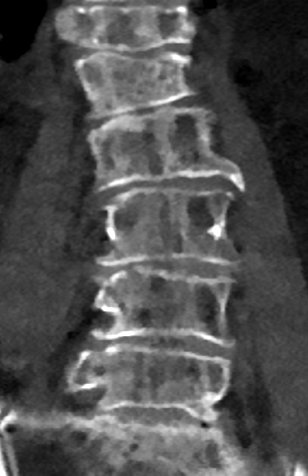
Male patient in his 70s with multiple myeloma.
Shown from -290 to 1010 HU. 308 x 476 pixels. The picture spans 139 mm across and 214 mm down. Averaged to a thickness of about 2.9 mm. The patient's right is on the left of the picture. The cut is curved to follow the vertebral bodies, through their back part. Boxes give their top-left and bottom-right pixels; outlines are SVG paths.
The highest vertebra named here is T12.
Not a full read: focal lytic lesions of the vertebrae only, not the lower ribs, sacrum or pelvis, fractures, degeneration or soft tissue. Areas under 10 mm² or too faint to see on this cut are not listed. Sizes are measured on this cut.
Coronal reconstruction of a spine CT, 40 keV virtual monoenergetic image; low-dose, no contrast.
Levels shown: T12 to L5.
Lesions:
- Focal lytic lesion, 11 x 9 mm, at x1=158 y1=13 x2=177 y2=35.
- Focal lytic lesion, 10 x 4 mm, at x1=103 y1=147 x2=113 y2=168.
- Focal lytic lesion, 11 x 6 mm, at x1=147 y1=151 x2=161 y2=173.
- Focal lytic lesion, 23 x 12 mm, at x1=171 y1=114 x2=198 y2=161.
- Focal lytic lesion, 17 x 11 mm, seen as 2 separate areas, of which the first was measured, x1=188 y1=198 x2=213 y2=232 and x1=115 y1=211 x2=134 y2=232.
- Focal lytic lesion, 23 x 9 mm, at x1=197 y1=286 x2=218 y2=334.
- Focal lytic lesion, 4 x 3 mm, at x1=134 y1=380 x2=141 y2=387.
- Focal lytic lesion, 9 x 6 mm, at x1=149 y1=370 x2=163 y2=389.